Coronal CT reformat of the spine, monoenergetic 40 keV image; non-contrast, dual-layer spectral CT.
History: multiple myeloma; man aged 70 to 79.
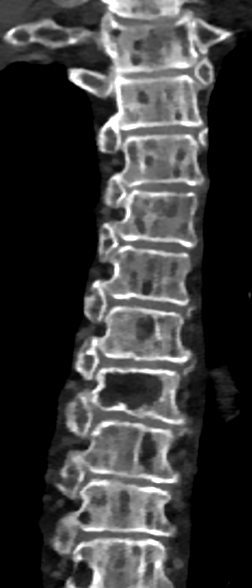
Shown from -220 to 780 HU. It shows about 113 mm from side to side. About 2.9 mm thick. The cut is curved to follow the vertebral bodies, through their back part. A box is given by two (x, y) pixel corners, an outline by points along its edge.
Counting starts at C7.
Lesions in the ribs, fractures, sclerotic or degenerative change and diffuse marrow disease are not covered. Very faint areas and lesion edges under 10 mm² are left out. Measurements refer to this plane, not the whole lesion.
Vertebrae in view: C7 to T10.
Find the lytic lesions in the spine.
4 mm focal osteolytic lesion, at (111, 30)-(120, 36). 5 mm focal osteolytic lesion, in 2 parts (size of the first), (131, 55)-(142, 64) and (134, 40)-(144, 50). 14 mm focal osteolytic lesion, at (175, 25)-(189, 55). Focal osteolytic lesion, 7 mm, at (137, 91)-(148, 103). Focal osteolytic lesion, 6 mm, at (165, 90)-(172, 100). Focal osteolytic lesion, 8 mm, at (127, 145)-(137, 162). 5 mm focal osteolytic lesion, at (145, 156)-(152, 166). 6 mm focal osteolytic lesion, in 2 parts (size of the first), (176, 149)-(185, 160) and (173, 168)-(179, 175). Focal osteolytic lesion, 8 mm, at (135, 217)-(144, 232). 8 mm focal osteolytic lesion, at (162, 205)-(176, 216). Focal osteolytic lesion, 6 mm, at (178, 223)-(187, 235). 7 mm focal osteolytic lesion, in 3 parts (size of the first), (142, 280)-(152, 294), (130, 272)-(137, 288) and (171, 262)-(176, 272). 14 mm focal osteolytic lesion, in 2 parts (size of the first), (137, 316)-(163, 339) and (171, 329)-(175, 354). Focal osteolytic lesion, 29 mm, outline (108, 373) (155, 375) (161, 381) (161, 394) (151, 405) (142, 405) (135, 409) (129, 409) (121, 401) (113, 405) (102, 405) (99, 393) (106, 387). 16 mm focal osteolytic lesion, at (138, 433)-(156, 467). 6 mm focal osteolytic lesion, at (78, 512)-(90, 523). Focal osteolytic lesion, 6 mm, at (121, 492)-(126, 504). Partly shown focal osteolytic lesion, at (73, 561)-(92, 587). 6 mm focal osteolytic lesion, at (145, 563)-(152, 575).
In all, 19 focal osteolytic lesions on this image.